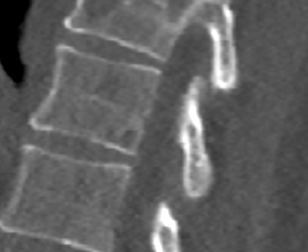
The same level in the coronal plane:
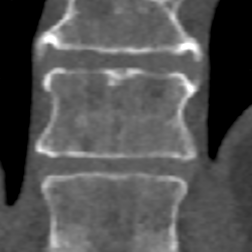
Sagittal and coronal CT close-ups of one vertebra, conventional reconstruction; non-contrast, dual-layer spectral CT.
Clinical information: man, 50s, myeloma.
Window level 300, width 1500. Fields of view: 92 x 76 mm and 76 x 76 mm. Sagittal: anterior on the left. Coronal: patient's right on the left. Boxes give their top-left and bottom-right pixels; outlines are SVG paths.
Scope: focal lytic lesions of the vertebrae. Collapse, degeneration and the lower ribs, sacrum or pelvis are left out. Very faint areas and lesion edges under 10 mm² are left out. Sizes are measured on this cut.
Thoracic and lumbar spine.
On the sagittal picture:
- Partly shown osteolytic lesion, at x1=83 y1=0 x2=118 y2=21.
- 8 mm osteolytic lesion, at x1=96 y1=71 x2=120 y2=95.
- 9 mm osteolytic lesion, at x1=105 y1=130 x2=134 y2=147.
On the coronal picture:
Partly shown osteolytic lesion, at x1=78 y1=0 x2=110 y2=19.
5 mm osteolytic lesion, at x1=78 y1=140 x2=92 y2=151.
8 mm osteolytic lesion, at x1=87 y1=80 x2=103 y2=105.
8 mm osteolytic lesion, at x1=142 y1=78 x2=165 y2=100.
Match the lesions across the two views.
Sagittal x1=96 y1=71 x2=120 y2=95 matches coronal x1=87 y1=80 x2=103 y2=105; AP 7 mm, transverse 5 mm, craniocaudal 8 mm.
The lesion at x1=105 y1=130 x2=134 y2=147 (sagittal) is the one at x1=78 y1=140 x2=92 y2=151 (coronal): 9 mm front to back, 4 mm side to side, 5 mm tall.